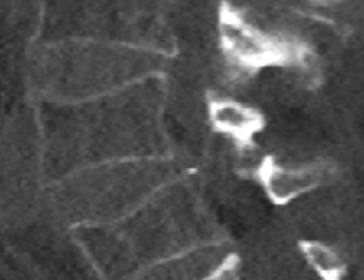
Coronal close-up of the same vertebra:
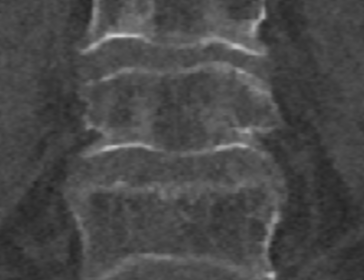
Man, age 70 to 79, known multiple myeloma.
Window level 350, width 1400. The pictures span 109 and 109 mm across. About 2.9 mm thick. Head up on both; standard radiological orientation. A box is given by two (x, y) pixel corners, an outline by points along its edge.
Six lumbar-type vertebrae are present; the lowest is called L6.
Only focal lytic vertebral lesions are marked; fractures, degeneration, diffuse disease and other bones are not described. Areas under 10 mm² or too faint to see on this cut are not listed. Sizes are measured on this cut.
Sagittal and coronal CT close-ups of one vertebra, conventional reconstruction; low-dose technique without contrast.
The pictures show the lumbar spine.
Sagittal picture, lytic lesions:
Partly visible focal osteolytic lesion, seen as 2 separate areas, outline (47, 0) (91, 0) (91, 4) (83, 8) (85, 15) (79, 19) (81, 27) (77, 31) (65, 37) (45, 39) (44, 17) (47, 13) and (138, 16)-(153, 30). Focal osteolytic lesion, 10 by 9 mm, outline (46, 102) (55, 108) (72, 110) (69, 119) (60, 127) (62, 131) (59, 128) (55, 131) (44, 130) (47, 116) (43, 113) (41, 105). Focal osteolytic lesion, 19 by 10 mm, seen as 2 separate areas, of which the first was measured, outline (130, 100) (156, 103) (155, 107) (144, 105) (139, 109) (147, 116) (141, 124) (154, 127) (160, 134) (162, 153) (154, 150) (146, 155) (136, 155) (143, 149) (135, 136) (135, 122) (130, 114) (124, 112) (125, 104) and (145, 78)-(157, 90). Partly visible focal osteolytic lesion, outline (95, 228) (101, 229) (107, 236) (114, 237) (120, 245) (116, 262) (119, 266) (130, 267) (132, 263) (137, 264) (121, 279) (108, 278) (105, 265) (96, 258) (89, 243) (83, 238) (84, 232). 16 by 8 mm focal osteolytic lesion, outline (185, 193) (189, 196) (193, 211) (198, 216) (205, 217) (206, 229) (210, 232) (208, 239) (201, 239) (192, 228) (186, 230) (185, 236) (174, 220) (174, 208).
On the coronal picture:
Partly visible focal osteolytic lesion, seen as 3 separate areas, outline (156, 0) (189, 0) (190, 8) (196, 16) (185, 30) (158, 29) (154, 21) (157, 12), (102, 0)-(118, 23) and (229, 0)-(251, 12). 14 by 12 mm focal osteolytic lesion, outline (122, 76) (130, 78) (134, 87) (134, 94) (128, 106) (131, 117) (127, 122) (112, 120) (115, 98) (110, 91) (97, 98) (93, 95) (101, 85) (107, 85). Focal osteolytic lesion, 26 by 17 mm, outline (202, 71) (212, 77) (196, 83) (189, 94) (191, 97) (206, 95) (209, 100) (183, 104) (179, 111) (183, 120) (199, 122) (210, 136) (201, 148) (195, 145) (183, 150) (165, 148) (154, 131) (158, 118) (155, 110) (160, 104) (156, 90) (164, 78) (167, 78) (166, 82) (172, 89) (181, 89) (183, 82) (175, 80). Focal osteolytic lesion, 4 by 4 mm, at (250, 190)-(263, 203).